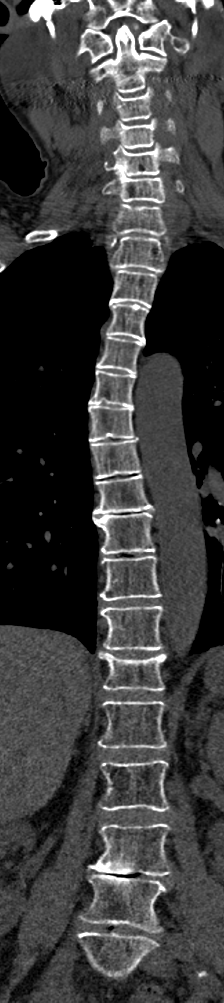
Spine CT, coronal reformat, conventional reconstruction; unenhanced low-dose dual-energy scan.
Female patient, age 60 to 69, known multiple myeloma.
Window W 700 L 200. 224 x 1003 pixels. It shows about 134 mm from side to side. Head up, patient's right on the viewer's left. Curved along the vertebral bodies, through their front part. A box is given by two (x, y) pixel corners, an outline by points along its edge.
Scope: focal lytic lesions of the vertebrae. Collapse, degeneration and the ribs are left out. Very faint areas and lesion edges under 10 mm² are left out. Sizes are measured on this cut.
The image shows C1 to L5.
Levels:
C1: (80, 20)-(189, 61); C2: (90, 25)-(166, 92); C3: (98, 89)-(170, 120); C4: (100, 120)-(174, 148); C5: (103, 144)-(178, 175); C6: (102, 172)-(184, 202); C7: (113, 205)-(166, 235); T1: (110, 237)-(166, 271); T2: (110, 270)-(156, 306); T3: (107, 304)-(148, 339); T4: (97, 337)-(142, 374); T5: (91, 371)-(135, 407); T6: (89, 406)-(132, 439); T7: (92, 440)-(139, 477); T8: (94, 476)-(150, 513); T9: (94, 513)-(154, 552); T10: (100, 557)-(160, 600); T11: (100, 606)-(161, 649); T12: (99, 653)-(165, 690); L1: (98, 701)-(166, 748); L2: (99, 761)-(168, 811); L3: (90, 824)-(169, 875); L4: (80, 875)-(164, 931); L5: (78, 932)-(157, 976)
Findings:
10 x 6 mm focal lytic lesion, at (119, 65)-(134, 75). Focal lytic lesion, 5 x 3 mm, at (139, 164)-(145, 170). Focal lytic lesion, 9 x 6 mm, at (126, 184)-(137, 197). Focal lytic lesion, 5 x 2 mm, at (120, 254)-(124, 261). Focal lytic lesion, 12 x 6 mm, at (151, 246)-(160, 264); mean about 0 HU. Focal lytic lesion, 6 x 3 mm, in 2 parts (size of the first), (138, 276)-(144, 286) and (127, 276)-(135, 283). Focal lytic lesion, 6 x 5 mm, at (100, 389)-(109, 397). 6 x 3 mm focal lytic lesion, at (102, 413)-(107, 421). Focal lytic lesion, 11 x 5 mm, at (109, 449)-(117, 466). 14 x 8 mm focal lytic lesion, at (121, 486)-(138, 505); mean about 10 HU. Focal lytic lesion, 10 x 3 mm, at (124, 570)-(128, 586). 10 x 5 mm focal lytic lesion, at (145, 613)-(153, 628). 9 x 4 mm focal lytic lesion, at (138, 666)-(144, 680). 20 x 12 mm focal lytic lesion, at (111, 768)-(130, 800); mean about -10 HU. 9 x 5 mm focal lytic lesion, at (143, 770)-(150, 784).
Total: 15 focal lytic lesions. Largest: 20 x 12 mm.